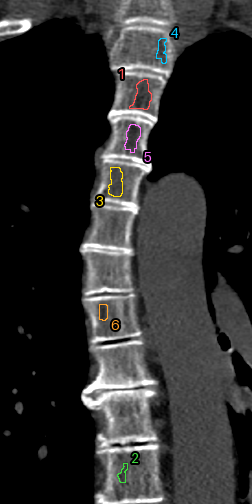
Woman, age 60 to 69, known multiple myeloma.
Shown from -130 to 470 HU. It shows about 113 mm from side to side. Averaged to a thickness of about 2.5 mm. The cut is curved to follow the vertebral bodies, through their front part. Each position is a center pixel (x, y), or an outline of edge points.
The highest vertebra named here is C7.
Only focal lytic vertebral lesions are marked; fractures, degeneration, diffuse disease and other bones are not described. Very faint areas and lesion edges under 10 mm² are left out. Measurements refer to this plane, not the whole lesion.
Coronal reconstruction of a spine CT, monoenergetic 80 keV image; non-contrast, dual-layer spectral CT.
Levels shown: C7 to T10.
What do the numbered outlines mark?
1. 14 x 8 mm focal lytic lesion, at center (140, 94).
2. 8 x 3 mm focal lytic lesion, at center (122, 472).
3. 13 x 6 mm focal lytic lesion, at center (115, 181).
4. 11 x 4 mm focal lytic lesion, at center (161, 50).
5. 12 x 6 mm focal lytic lesion, at center (132, 138).
6. 7 x 3 mm focal lytic lesion, at center (103, 312).